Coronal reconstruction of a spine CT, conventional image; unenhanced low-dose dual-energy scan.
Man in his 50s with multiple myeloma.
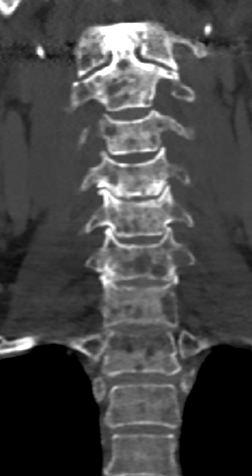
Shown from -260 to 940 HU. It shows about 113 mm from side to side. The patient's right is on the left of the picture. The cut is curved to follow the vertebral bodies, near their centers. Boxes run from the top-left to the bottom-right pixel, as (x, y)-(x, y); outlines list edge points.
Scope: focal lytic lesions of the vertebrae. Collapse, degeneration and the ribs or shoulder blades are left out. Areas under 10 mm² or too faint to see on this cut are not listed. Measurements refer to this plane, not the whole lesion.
Levels shown: C1 to T3.
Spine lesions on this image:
9 x 5 mm lytic lesion, in 2 parts (size of the first), (108, 80)-(123, 94) and (110, 99)-(122, 103). Lytic lesion, 5 x 4 mm, at (106, 126)-(115, 135). 7 x 5 mm lytic lesion, at (104, 171)-(115, 183). 19 x 8 mm lytic lesion, outline (143, 255) (150, 259) (152, 265) (163, 265) (165, 267) (165, 273) (163, 275) (156, 275) (153, 273) (150, 266) (147, 266) (146, 269) (141, 272) (136, 271) (132, 267) (124, 266) (124, 263) (130, 262). Lytic lesion, 6 x 3 mm, at (108, 307)-(120, 313). Lytic lesion, 13 x 6 mm, at (161, 294)-(174, 321). 5 x 3 mm lytic lesion, at (124, 342)-(132, 351). 6 x 4 mm lytic lesion, in 2 parts (size of the first), (146, 346)-(154, 359) and (156, 337)-(165, 344). Lytic lesion, 6 x 4 mm, at (112, 411)-(121, 421). 6 x 4 mm lytic lesion, at (162, 409)-(171, 420). Lytic lesion, 8 x 6 mm, at (111, 459)-(127, 472).
Summary: eleven lytic lesions. Largest: 19 x 8 mm.